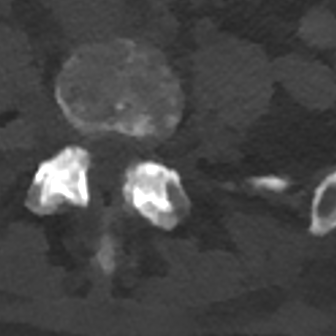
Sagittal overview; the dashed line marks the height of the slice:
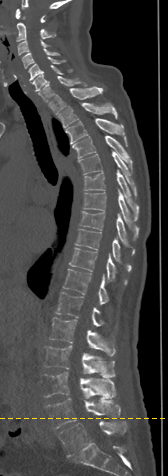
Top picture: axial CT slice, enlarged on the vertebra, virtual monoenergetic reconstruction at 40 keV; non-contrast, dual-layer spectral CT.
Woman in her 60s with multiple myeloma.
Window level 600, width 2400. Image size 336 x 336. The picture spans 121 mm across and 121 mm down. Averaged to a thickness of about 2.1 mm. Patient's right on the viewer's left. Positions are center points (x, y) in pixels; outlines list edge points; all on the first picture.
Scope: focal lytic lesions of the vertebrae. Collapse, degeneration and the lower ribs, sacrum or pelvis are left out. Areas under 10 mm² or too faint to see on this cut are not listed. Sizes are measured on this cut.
Levels in the slice: L4 and L5.
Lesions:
- 7 by 4 mm focal lytic lesion, at center (72, 94).